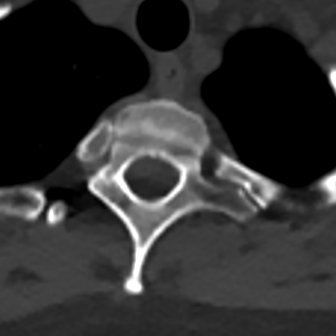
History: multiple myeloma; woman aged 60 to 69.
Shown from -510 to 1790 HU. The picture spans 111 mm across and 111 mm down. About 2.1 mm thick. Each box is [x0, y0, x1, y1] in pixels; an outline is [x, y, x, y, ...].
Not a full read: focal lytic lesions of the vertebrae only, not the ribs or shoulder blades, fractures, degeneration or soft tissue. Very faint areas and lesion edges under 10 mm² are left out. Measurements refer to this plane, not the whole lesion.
Spine CT, axial close-up, 40 keV virtual monoenergetic image; non-contrast, dual-layer spectral CT.
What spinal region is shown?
Thoracic spine.
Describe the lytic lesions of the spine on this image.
No lytic lesion is recorded on this cut.